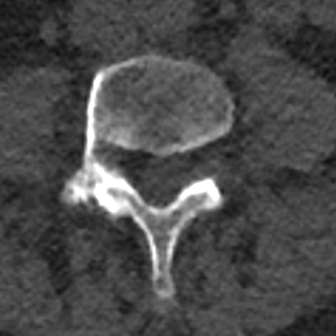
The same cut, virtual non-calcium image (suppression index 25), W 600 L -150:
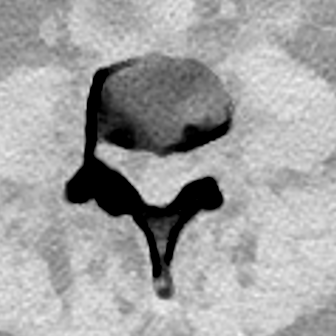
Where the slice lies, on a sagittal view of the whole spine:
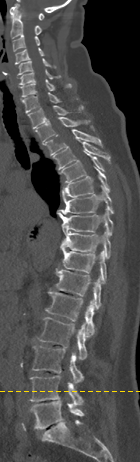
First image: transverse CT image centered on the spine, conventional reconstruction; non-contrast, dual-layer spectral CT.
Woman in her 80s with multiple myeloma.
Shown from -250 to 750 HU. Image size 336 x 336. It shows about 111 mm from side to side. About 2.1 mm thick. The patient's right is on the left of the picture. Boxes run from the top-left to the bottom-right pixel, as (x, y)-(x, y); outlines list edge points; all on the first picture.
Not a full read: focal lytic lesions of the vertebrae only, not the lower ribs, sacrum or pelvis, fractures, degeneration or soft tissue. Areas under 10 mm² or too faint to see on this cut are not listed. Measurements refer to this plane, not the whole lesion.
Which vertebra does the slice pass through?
Level: L4.
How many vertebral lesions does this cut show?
No lytic lesion is recorded on this cut.